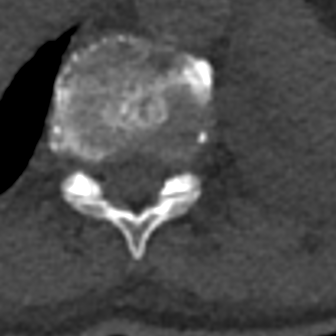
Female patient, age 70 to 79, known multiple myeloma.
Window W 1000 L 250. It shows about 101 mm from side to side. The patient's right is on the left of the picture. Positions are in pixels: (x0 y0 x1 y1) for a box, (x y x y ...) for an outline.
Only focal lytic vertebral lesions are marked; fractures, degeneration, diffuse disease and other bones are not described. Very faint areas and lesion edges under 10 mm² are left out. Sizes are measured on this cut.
Axial CT of the spine, zoomed in, standard (polyenergetic) image; non-contrast, dual-layer spectral CT.
Region: thoracic spine.
Levels in the slice: T11 and T12.
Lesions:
Focal lytic lesion, 7 x 6 mm, at (149 51 170 70).